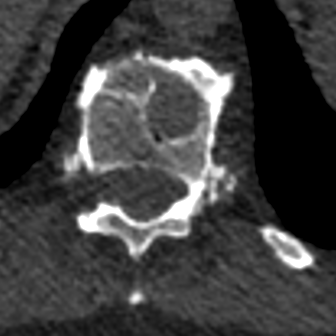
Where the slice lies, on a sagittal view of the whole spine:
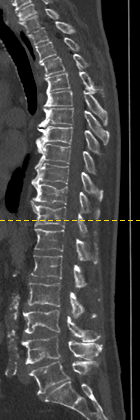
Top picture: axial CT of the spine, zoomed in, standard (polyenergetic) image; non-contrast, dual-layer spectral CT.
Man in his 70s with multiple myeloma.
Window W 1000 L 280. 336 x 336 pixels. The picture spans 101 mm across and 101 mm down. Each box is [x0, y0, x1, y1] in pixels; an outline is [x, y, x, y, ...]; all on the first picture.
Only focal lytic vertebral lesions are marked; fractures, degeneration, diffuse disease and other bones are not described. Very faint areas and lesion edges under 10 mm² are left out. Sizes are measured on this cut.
The slice passes through T11.
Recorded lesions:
| Label | Size on this cut | Position |
|---|---|---|
| osteolytic lesion | 20 mm, mean about 70 HU | [146, 73, 200, 140] |